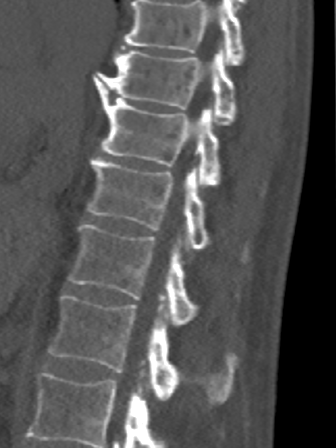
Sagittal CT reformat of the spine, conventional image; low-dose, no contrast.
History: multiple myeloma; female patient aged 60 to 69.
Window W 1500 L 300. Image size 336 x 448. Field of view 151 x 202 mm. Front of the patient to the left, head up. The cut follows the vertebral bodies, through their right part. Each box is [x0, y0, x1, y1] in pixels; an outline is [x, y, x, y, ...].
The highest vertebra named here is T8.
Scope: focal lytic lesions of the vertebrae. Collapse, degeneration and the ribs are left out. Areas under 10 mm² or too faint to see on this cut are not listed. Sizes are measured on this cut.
Vertebrae in view: T8 to L2.
Vertebrae:
T8: [124, 0, 242, 65]; T9: [97, 51, 234, 125]; T10: [94, 77, 217, 185]; T11: [87, 160, 207, 249]; T12: [69, 224, 197, 325]; L1: [48, 296, 236, 401]; L2: [27, 373, 163, 447]
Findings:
Focal lytic lesion, 6 by 4 mm, at [149, 33, 158, 42].
Focal lytic lesion, 5 by 3 mm, at [156, 18, 165, 26].
Focal lytic lesion, 6 by 3 mm, at [183, 26, 190, 37].
Focal lytic lesion, 4 by 3 mm, at [184, 71, 191, 79].
Focal lytic lesion, 6 by 5 mm, at [162, 148, 172, 161].
Focal lytic lesion, 5 by 3 mm, at [152, 187, 161, 194].
Focal lytic lesion, 4 by 4 mm, at [120, 279, 128, 287].